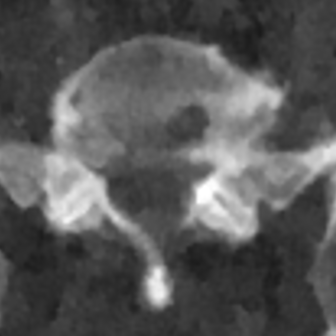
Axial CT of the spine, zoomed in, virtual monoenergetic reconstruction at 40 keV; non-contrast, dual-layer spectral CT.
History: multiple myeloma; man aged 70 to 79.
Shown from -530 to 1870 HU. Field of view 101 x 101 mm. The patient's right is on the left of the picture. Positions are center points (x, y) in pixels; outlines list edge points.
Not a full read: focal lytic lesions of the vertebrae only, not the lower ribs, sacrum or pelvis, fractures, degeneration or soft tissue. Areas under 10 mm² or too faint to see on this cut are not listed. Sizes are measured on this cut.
Region: lumbar spine.
This is L5.
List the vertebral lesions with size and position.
No lytic lesion is recorded on this cut.